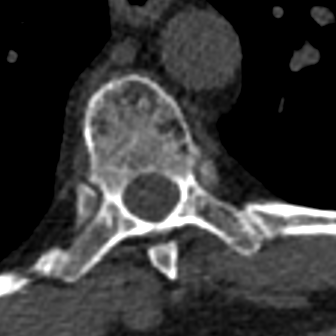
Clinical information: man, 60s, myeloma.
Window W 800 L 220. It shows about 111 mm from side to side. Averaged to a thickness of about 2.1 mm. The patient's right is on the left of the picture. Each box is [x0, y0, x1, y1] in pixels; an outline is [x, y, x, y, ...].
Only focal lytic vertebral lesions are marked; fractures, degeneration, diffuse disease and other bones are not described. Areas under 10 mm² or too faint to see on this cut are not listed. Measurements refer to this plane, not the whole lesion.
Transverse CT image centered on the spine, conventional reconstruction; non-contrast, dual-layer spectral CT.
Thoracic spine.
Vertebra: [56, 75, 261, 281].
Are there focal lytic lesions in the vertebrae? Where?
7 x 4 mm lytic lesion, at [92, 119, 108, 135].
11 x 8 mm lytic lesion, at [121, 81, 153, 105].
9 x 6 mm lytic lesion, at [158, 119, 182, 138].